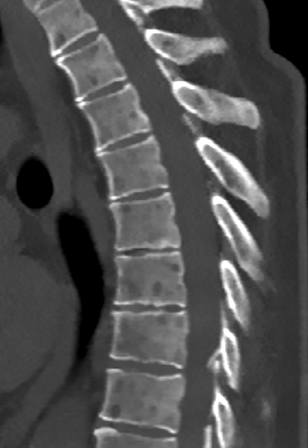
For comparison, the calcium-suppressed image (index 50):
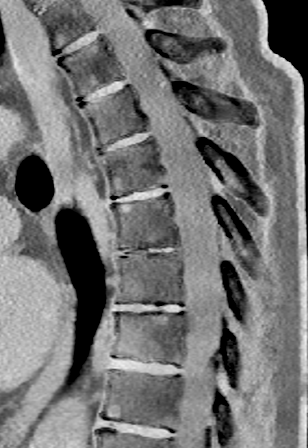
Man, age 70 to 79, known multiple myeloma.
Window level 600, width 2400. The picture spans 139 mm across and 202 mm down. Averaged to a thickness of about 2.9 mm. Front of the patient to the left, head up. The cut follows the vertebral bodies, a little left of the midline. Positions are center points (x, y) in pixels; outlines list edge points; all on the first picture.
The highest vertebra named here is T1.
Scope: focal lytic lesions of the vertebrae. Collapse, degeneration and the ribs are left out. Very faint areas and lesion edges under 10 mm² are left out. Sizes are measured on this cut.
Top picture: spine CT, sagittal reformat, virtual monoenergetic reconstruction at 40 keV; low-dose, no contrast.
The image shows T1 to T10.
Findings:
[{"label": "osteolytic lesion", "size": "0.6 x 0.4 cm", "location": "center (60, 40)"},
{"label": "osteolytic lesion", "size": "0.4 x 0.3 cm", "location": "center (126, 208)"},
{"label": "osteolytic lesion", "size": "1.1 x 0.4 cm", "location": "center (131, 286)"},
{"label": "osteolytic lesion", "size": "0.6 x 0.4 cm", "location": "center (157, 288)"},
{"label": "osteolytic lesion", "size": "0.6 x 0.3 cm", "location": "center (115, 411)"}]